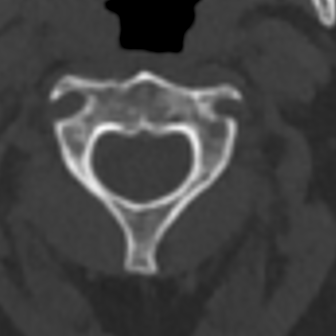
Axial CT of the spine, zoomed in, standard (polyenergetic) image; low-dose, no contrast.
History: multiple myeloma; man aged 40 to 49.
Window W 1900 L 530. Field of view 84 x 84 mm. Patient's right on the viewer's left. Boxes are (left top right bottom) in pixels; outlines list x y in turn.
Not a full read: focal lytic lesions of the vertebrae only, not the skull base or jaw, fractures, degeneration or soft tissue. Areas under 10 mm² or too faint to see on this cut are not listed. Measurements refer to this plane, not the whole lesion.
The slice passes through C2.
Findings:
8 mm lytic lesion, at (126 83 157 102).
Summary: one lytic lesion.